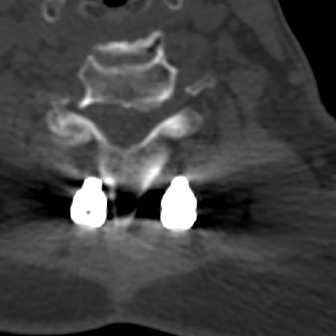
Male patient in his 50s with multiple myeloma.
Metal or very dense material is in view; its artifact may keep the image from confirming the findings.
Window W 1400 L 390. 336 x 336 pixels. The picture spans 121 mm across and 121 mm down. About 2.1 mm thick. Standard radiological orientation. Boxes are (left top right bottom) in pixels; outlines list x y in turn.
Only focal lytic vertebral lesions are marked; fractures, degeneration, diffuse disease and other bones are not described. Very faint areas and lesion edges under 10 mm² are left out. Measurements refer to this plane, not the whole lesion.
Spine CT, axial close-up, conventional image; non-contrast, dual-layer spectral CT.
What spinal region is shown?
Region: cervical spine.
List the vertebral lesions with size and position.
- Focal lytic lesion, 0.8 x 0.5 cm, at (115 86 135 100).
- Focal lytic lesion, 0.8 x 0.6 cm, at (147 66 168 81).